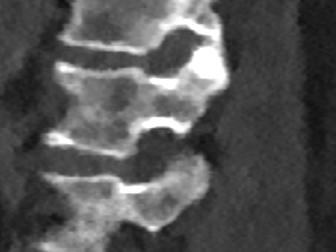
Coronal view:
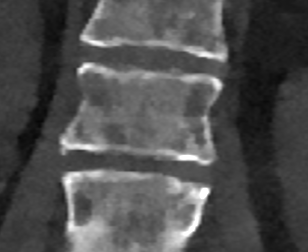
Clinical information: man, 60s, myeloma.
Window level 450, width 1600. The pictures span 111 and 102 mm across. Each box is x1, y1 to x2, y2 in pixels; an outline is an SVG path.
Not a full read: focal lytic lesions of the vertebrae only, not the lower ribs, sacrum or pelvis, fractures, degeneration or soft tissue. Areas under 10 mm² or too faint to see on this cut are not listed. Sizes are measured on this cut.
Sagittal and coronal CT close-ups of one vertebra, monoenergetic 40 keV image; non-contrast, dual-layer spectral CT.
Region: thoracic and lumbar spine.
Centered on L1. Neighbors in view: T12 and L2.
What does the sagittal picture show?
[{"label": "lytic lesion", "size": "12 mm", "location": "x1=84 y1=13 x2=119 y2=43"},
{"label": "lytic lesion", "size": "7 mm", "location": "x1=109 y1=122 x2=128 y2=138"},
{"label": "lytic lesion", "size": "12 mm", "location": "x1=110 y1=79 x2=135 y2=110"}]
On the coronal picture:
[{"label": "lytic lesion", "size": "6 mm", "location": "x1=76 y1=123 x2=89 y2=140"},
{"label": "lytic lesion", "size": "7 mm", "location": "x1=89 y1=89 x2=106 y2=105"},
{"label": "lytic lesion", "size": "8 mm", "location": "x1=107 y1=124 x2=126 y2=143"},
{"label": "lytic lesion", "size": "12 mm", "location": "x1=184 y1=84 x2=211 y2=116"},
{"label": "lytic lesion", "size": "7 mm", "location": "x1=189 y1=128 x2=203 y2=143"},
{"label": "lytic lesion", "size": "10 mm", "location": "x1=74 y1=195 x2=91 y2=224"}]
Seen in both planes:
The lesion at x1=109 y1=122 x2=128 y2=138 (sagittal) is the one at x1=189 y1=128 x2=203 y2=143 (coronal): 6 mm front to back, 5 mm side to side, 5 mm tall.
The lesion at x1=110 y1=79 x2=135 y2=110 (sagittal) is the one at x1=184 y1=84 x2=211 y2=116 (coronal): 8 mm front to back, 9 mm side to side, 11 mm tall.